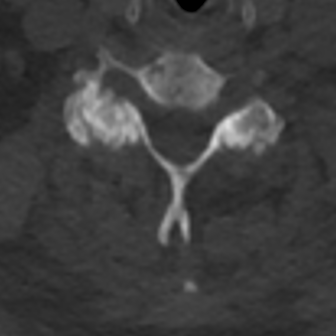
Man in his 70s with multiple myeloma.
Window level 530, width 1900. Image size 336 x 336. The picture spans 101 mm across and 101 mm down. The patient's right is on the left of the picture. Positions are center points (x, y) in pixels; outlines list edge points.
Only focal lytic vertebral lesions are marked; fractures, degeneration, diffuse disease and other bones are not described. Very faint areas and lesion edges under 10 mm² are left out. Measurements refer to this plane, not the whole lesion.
Axial CT slice, enlarged on the vertebra, conventional reconstruction; low-dose technique without contrast.
The slice lies in the cervical spine.
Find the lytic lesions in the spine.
No lytic lesion is recorded on this cut.